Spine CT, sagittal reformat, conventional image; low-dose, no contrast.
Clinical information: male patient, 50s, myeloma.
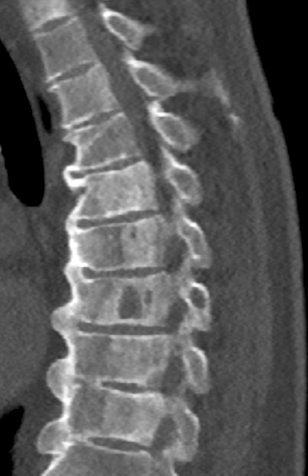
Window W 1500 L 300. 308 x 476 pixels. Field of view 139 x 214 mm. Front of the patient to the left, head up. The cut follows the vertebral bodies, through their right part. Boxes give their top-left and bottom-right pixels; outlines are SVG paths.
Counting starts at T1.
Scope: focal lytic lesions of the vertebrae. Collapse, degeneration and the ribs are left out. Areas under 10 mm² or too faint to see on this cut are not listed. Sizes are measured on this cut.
Levels shown: T1 to T10.
Vertebrae:
T1: x1=20 y1=0 x2=72 y2=29; T2: x1=33 y1=4 x2=147 y2=80; T3: x1=49 y1=53 x2=225 y2=128; T4: x1=64 y1=101 x2=239 y2=176; T5: x1=64 y1=146 x2=200 y2=223; T6: x1=66 y1=198 x2=210 y2=270; T7: x1=64 y1=256 x2=210 y2=330; T8: x1=53 y1=306 x2=208 y2=392; T9: x1=38 y1=359 x2=200 y2=461; T10: x1=42 y1=436 x2=178 y2=475
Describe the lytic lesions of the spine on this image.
Osteolytic lesion, 9 mm, at x1=112 y1=245 x2=124 y2=264. Osteolytic lesion, 15 mm, outline M131 286L137 293V298L139 300L138 311L140 315L137 316L132 314L127 318H123L120 314L121 300L127 288Z; attenuation near 70 HU. Osteolytic lesion, 6 mm, at x1=144 y1=290 x2=151 y2=303. 9 mm osteolytic lesion, at x1=192 y1=290 x2=204 y2=307.
In all, four osteolytic lesions on this image. Largest: 15 mm.